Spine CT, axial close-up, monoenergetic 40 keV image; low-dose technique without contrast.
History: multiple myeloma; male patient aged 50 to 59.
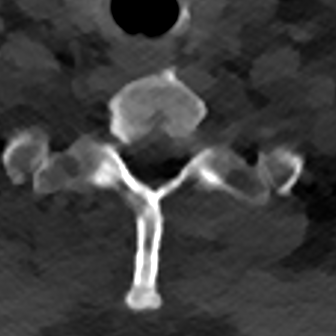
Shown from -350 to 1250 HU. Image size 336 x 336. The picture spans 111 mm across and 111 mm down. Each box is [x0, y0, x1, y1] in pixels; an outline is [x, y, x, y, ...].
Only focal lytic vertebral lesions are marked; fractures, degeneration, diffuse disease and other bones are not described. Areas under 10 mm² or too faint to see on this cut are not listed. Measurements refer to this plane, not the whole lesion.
Cervical and thoracic spine.
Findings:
No lytic lesion was outlined on this cut.